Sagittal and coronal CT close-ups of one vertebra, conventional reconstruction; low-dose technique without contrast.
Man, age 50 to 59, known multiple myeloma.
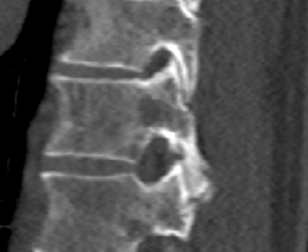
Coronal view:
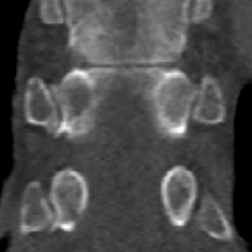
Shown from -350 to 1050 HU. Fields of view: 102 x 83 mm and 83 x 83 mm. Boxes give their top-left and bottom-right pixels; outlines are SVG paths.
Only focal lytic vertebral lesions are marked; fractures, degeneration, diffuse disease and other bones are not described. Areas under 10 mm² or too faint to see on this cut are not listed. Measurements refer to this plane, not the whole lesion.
The pictures show the thoracic spine.
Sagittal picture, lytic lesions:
- Lytic lesion, 13 x 4 mm, seen as 2 separate areas, of which the first was measured, x1=71 y1=86 x2=84 y2=126 and x1=107 y1=122 x2=119 y2=135.
- Lytic lesion, 8 x 5 mm, at x1=116 y1=144 x2=137 y2=158.
- Lytic lesion, 9 x 7 mm, at x1=138 y1=97 x2=159 y2=124.
- Lytic lesion, 8 x 6 mm, at x1=127 y1=220 x2=148 y2=237.
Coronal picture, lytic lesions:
- Lytic lesion, partly visible, at x1=114 y1=0 x2=135 y2=47.
- Lytic lesion, 10 x 7 mm, at x1=69 y1=85 x2=91 y2=114.
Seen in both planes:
Sagittal x1=138 y1=97 x2=159 y2=124 matches coronal x1=69 y1=85 x2=91 y2=114; AP 7 mm, transverse 7 mm, craniocaudal 10 mm.